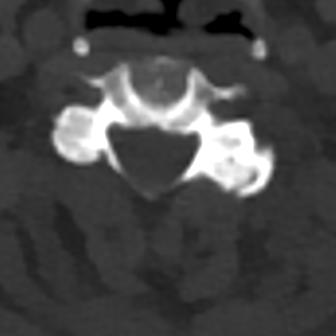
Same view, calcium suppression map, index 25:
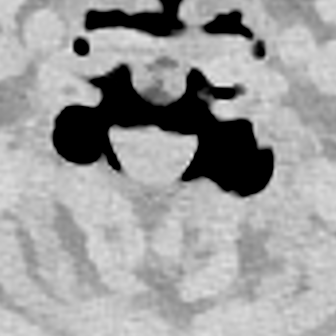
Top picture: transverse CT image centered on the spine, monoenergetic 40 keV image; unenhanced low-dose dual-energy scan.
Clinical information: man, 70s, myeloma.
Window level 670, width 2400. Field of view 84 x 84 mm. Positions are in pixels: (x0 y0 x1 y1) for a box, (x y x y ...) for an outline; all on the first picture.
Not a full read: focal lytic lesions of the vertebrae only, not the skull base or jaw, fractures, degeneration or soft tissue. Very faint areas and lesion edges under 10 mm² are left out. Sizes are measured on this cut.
Region: cervical spine.
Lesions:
No lytic lesion is recorded on this cut.